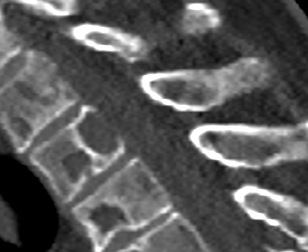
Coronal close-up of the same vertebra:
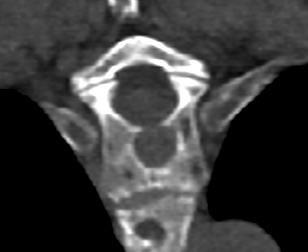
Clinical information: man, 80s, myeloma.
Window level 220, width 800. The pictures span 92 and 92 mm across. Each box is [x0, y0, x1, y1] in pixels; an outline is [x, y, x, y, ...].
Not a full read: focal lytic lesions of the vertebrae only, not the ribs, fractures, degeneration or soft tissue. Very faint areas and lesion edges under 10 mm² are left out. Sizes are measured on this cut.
Two enlarged CT reformats of a vertebra, sagittal then coronal, standard (polyenergetic) image; non-contrast, dual-layer spectral CT.
Thoracic spine.
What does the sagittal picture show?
11 x 4 mm focal lytic lesion, outline [19, 81, 25, 82, 41, 97, 47, 99, 48, 103, 44, 106, 25, 97, 17, 89].
6 x 3 mm focal lytic lesion, at [17, 118, 29, 136].
9 x 7 mm focal lytic lesion, at [62, 151, 89, 180].
13 x 10 mm focal lytic lesion, at [79, 113, 117, 152].
11 x 8 mm focal lytic lesion, at [89, 204, 124, 230].
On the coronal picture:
- 14 x 12 mm focal lytic lesion, at [135, 126, 176, 167].
- 5 x 3 mm focal lytic lesion, at [180, 122, 189, 138].
- 10 x 7 mm focal lytic lesion, at [135, 218, 166, 242].
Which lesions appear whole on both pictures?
The lesion at [79, 113, 117, 152] (sagittal) is the one at [135, 126, 176, 167] (coronal).
Sagittal [89, 204, 124, 230] matches coronal [135, 218, 166, 242].